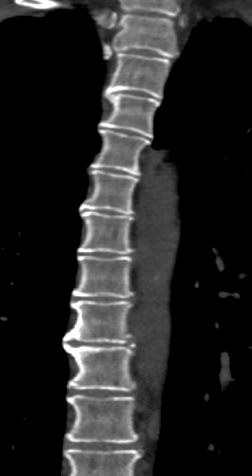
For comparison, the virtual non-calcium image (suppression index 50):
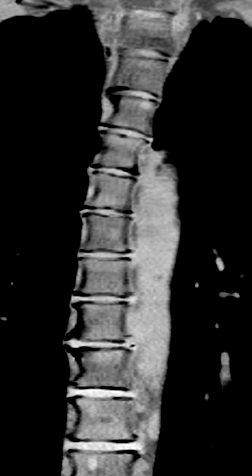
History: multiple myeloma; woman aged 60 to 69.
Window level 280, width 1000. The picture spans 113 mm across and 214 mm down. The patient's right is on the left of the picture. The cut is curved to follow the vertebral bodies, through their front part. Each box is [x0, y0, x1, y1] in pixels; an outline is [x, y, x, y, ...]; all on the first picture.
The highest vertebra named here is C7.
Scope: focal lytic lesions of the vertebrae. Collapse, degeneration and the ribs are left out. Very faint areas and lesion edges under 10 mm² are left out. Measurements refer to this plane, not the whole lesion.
Top picture: coronal reconstruction of a spine CT, conventional reconstruction; low-dose technique without contrast.
The image shows C7 to T11.
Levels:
C7: [119, 0, 178, 15]
T1: [112, 15, 178, 56]
T2: [106, 54, 170, 97]
T3: [100, 94, 159, 136]
T4: [92, 131, 148, 173]
T5: [82, 172, 137, 213]
T6: [78, 212, 132, 253]
T7: [73, 256, 131, 297]
T8: [64, 302, 130, 342]
T9: [64, 345, 135, 390]
T10: [66, 396, 137, 442]
T11: [64, 449, 139, 475]
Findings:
4 x 3 mm focal osteolytic lesion, at [90, 406, 96, 415]. Focal osteolytic lesion, 5 x 3 mm, at [90, 459, 96, 469].
In all, two focal osteolytic lesions on this image.